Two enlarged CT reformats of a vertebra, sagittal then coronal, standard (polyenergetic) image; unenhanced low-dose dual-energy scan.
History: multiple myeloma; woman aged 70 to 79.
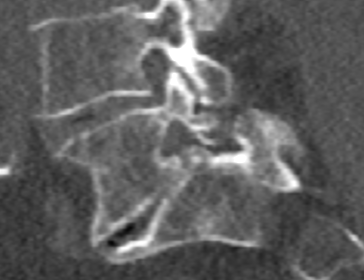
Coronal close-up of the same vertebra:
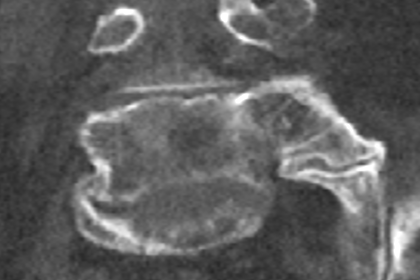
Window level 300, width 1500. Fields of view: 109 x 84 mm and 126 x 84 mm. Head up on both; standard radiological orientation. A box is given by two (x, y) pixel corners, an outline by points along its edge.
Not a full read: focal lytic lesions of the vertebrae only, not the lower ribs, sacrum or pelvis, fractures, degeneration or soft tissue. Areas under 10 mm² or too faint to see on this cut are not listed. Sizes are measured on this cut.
Lumbar spine.
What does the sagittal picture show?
11 x 9 mm lytic lesion, outline (136, 158) (140, 162) (147, 160) (153, 168) (153, 172) (147, 175) (147, 180) (153, 182) (151, 192) (141, 191) (139, 184) (133, 185) (121, 176) (123, 169) (126, 168) (135, 180) (142, 180) (139, 171) (133, 167).
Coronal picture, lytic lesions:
12 x 6 mm lytic lesion, at (109, 159)-(133, 191). Lytic lesion, 16 x 10 mm, outline (193, 118) (196, 128) (205, 123) (219, 131) (205, 145) (191, 146) (184, 157) (183, 150) (177, 147) (179, 137) (173, 137) (172, 147) (168, 136) (180, 121) (184, 129) (190, 129) (190, 120). Lytic lesion, 9 x 4 mm, at (289, 105)-(303, 134).
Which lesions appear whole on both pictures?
Sagittal (121, 158)-(153, 192) matches coronal (109, 159)-(133, 191); AP 10 mm, transverse 7 mm, craniocaudal 10 mm.